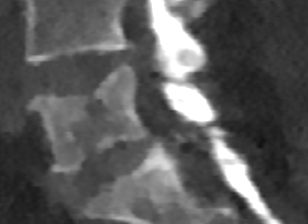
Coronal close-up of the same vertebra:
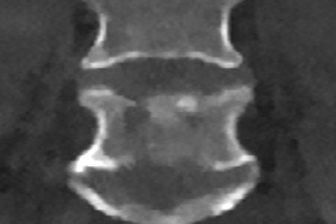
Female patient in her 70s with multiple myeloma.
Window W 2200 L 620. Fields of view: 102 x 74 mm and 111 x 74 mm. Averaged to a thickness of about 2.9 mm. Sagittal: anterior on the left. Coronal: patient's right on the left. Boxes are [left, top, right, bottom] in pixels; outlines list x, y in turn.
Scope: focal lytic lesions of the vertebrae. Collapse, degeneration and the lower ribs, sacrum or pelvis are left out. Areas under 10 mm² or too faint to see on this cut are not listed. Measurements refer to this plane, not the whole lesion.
Two enlarged CT reformats of a vertebra, sagittal then coronal, virtual monoenergetic reconstruction at 40 keV; low-dose, no contrast.
Lumbar spine.
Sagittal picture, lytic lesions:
- Focal lytic lesion, 8 x 6 mm, outline [90, 99, 99, 99, 104, 105, 104, 110, 96, 113, 97, 116, 93, 122, 89, 120, 90, 116, 85, 110, 85, 103].
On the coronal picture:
- Focal lytic lesion, 12 x 9 mm, outline [126, 106, 141, 106, 149, 112, 146, 128, 140, 129, 137, 136, 133, 138, 122, 134, 126, 125, 124, 121, 124, 107].
- Focal lytic lesion, 8 x 4 mm, at [186, 115, 209, 128].
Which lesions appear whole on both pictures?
The lesion at [85, 99, 104, 122] (sagittal) is the one at [122, 106, 149, 138] (coronal): 6 mm front to back, 9 mm side to side, 11 mm tall.